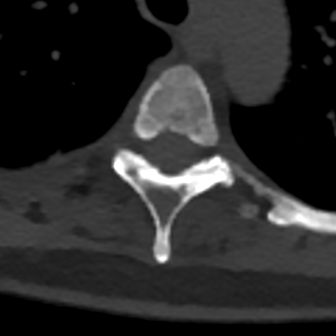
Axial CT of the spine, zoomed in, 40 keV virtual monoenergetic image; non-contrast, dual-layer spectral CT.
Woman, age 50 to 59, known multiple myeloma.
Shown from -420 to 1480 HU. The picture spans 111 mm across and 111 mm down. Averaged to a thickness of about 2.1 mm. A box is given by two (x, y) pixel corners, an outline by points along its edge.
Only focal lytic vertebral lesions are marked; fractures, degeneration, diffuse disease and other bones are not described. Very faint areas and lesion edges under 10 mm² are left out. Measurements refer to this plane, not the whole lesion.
Region: thoracic spine.
Spine lesions on this image:
11 x 9 mm lytic lesion, at (148, 191)-(178, 220).